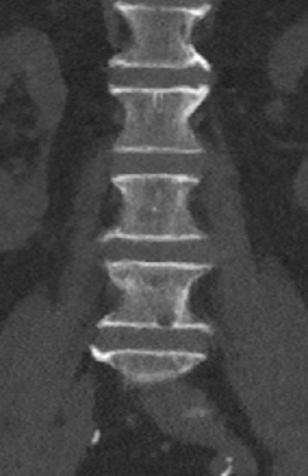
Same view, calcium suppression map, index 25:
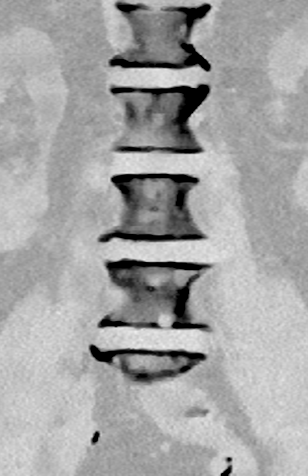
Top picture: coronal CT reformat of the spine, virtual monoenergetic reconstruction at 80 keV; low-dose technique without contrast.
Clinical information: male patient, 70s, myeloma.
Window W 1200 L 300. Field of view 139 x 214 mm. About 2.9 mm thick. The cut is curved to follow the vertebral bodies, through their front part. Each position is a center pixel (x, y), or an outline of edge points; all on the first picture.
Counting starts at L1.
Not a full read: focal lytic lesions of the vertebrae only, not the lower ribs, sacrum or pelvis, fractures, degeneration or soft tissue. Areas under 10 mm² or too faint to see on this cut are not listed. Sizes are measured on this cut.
The image shows L1 to L5.
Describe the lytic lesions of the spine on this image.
6 mm lytic lesion, at center (157, 119). 5 mm lytic lesion, at center (163, 320).
Total: two lytic lesions.